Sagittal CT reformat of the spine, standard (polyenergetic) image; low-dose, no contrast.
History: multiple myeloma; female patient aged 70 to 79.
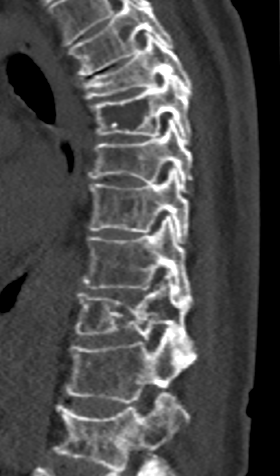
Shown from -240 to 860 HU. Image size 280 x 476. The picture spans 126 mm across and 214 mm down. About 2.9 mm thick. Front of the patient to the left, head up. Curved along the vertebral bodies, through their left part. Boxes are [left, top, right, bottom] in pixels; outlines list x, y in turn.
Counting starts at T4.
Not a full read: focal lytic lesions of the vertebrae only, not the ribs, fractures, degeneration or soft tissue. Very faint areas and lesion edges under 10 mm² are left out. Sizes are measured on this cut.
Vertebrae in view: T4 to L2.
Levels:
T4: [49, 0, 144, 44]; T5: [69, 0, 172, 75]; T6: [86, 34, 191, 98]; T7: [93, 75, 189, 142]; T8: [90, 120, 191, 188]; T9: [90, 169, 189, 241]; T10: [84, 216, 191, 303]; T11: [75, 277, 191, 348]; T12: [66, 333, 196, 402]; L1: [54, 393, 189, 475]; L2: [33, 459, 166, 475]
Recorded lesions:
8 x 6 mm focal osteolytic lesion, in 2 parts (size of the first), [60, 4, 78, 18] and [81, 14, 88, 21].
8 x 5 mm focal osteolytic lesion, at [119, 25, 132, 41].
22 x 12 mm focal osteolytic lesion, at [101, 100, 148, 128].
14 x 9 mm focal osteolytic lesion, at [106, 148, 137, 168].
7 x 3 mm focal osteolytic lesion, at [147, 161, 154, 176].
6 x 4 mm focal osteolytic lesion, at [99, 190, 107, 202].
8 x 6 mm focal osteolytic lesion, in 2 parts (size of the first), [121, 199, 133, 212] and [128, 218, 135, 227].
5 x 3 mm focal osteolytic lesion, at [119, 256, 126, 264].
12 x 7 mm focal osteolytic lesion, in 2 parts (size of the first), [86, 302, 102, 327] and [117, 306, 133, 319].
6 x 5 mm focal osteolytic lesion, at [90, 360, 101, 370].
8 x 5 mm focal osteolytic lesion, at [69, 441, 86, 452].
8 x 4 mm focal osteolytic lesion, at [150, 428, 165, 441].